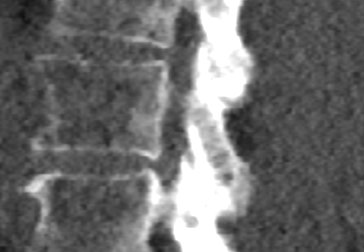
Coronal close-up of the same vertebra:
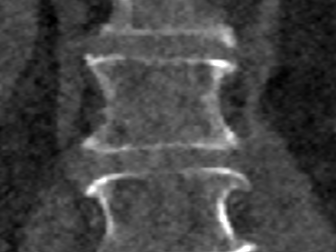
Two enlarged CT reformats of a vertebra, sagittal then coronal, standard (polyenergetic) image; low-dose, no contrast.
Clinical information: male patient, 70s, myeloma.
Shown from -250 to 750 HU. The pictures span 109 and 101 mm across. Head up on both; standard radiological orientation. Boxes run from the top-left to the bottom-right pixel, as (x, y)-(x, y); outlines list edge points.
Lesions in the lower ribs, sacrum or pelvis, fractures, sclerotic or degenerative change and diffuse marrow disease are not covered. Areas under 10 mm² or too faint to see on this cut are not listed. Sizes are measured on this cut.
Region: thoracic and lumbar spine.
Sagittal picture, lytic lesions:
10 by 8 mm osteolytic lesion, at (48, 60)-(77, 93). 13 by 4 mm osteolytic lesion, at (54, 180)-(68, 223).
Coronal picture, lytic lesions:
11 by 10 mm osteolytic lesion, at (113, 60)-(148, 93). 7 by 5 mm osteolytic lesion, at (113, 200)-(131, 223). Osteolytic lesion, 9 by 7 mm, at (188, 204)-(212, 234).
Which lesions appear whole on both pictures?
The lesion at (48, 60)-(77, 93) (sagittal) is the one at (113, 60)-(148, 93) (coronal): 9 mm front to back, 11 mm side to side, 10 mm tall.
Sagittal (54, 180)-(68, 223) matches coronal (113, 200)-(131, 223); AP 4 mm, transverse 6 mm, craniocaudal 13 mm.